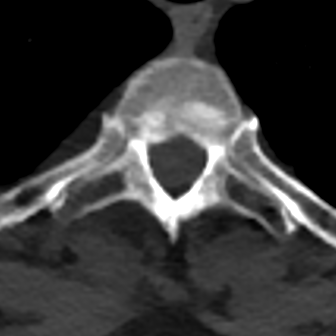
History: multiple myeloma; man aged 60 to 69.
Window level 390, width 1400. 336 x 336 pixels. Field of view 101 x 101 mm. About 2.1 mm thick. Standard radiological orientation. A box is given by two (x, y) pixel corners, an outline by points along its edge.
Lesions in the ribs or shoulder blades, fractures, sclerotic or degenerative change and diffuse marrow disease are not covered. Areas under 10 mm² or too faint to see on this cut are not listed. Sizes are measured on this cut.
Axial CT of the spine, zoomed in, virtual monoenergetic reconstruction at 40 keV; non-contrast, dual-layer spectral CT.
The slice lies in the thoracic spine.
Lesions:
Focal lytic lesion, 8 x 5 mm, at (99, 174)-(122, 192).
Summary: one focal lytic lesion.